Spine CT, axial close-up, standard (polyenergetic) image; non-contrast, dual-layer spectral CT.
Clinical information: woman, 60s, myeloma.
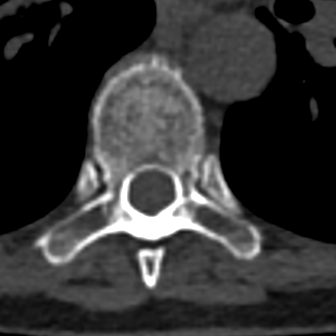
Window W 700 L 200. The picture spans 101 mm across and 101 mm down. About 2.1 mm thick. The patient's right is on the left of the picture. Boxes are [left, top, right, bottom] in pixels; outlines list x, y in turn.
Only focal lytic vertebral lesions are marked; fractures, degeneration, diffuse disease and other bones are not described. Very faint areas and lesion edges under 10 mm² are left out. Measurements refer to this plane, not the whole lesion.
Thoracic spine.
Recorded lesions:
1.4 x 0.4 cm lytic lesion, outline [155, 80, 178, 88, 189, 99, 190, 107, 186, 108, 179, 99, 167, 95, 160, 86, 151, 85].
Total: one lytic lesion.